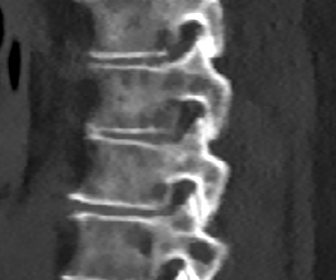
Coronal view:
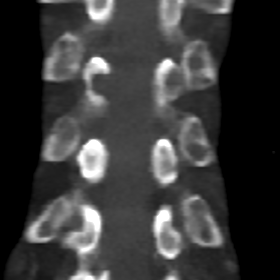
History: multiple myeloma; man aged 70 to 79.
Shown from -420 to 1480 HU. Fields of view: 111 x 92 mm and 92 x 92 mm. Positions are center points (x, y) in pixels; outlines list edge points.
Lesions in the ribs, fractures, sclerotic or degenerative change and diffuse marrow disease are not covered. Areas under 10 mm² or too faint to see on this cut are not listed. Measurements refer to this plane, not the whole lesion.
Spine CT, one level in sagittal and coronal reformats, monoenergetic 40 keV image; low-dose technique without contrast.
The pictures show the thoracic spine.
Centered on T7. Neighbors in view: T6, T8 and T9.
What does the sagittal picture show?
- 7 mm focal lytic lesion, at center (163, 39).
- 14 mm focal lytic lesion, outline (169, 99) (174, 100) (170, 111) (170, 126) (156, 127) (151, 123) (144, 127) (140, 125) (140, 118) (152, 118) (155, 111).
- 8 mm focal lytic lesion, at center (173, 79).
- 6 mm focal lytic lesion, at center (157, 190).
- 12 mm focal lytic lesion, at center (139, 239).
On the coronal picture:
- 8 mm focal lytic lesion, at center (100, 84).
- 6 mm focal lytic lesion, at center (174, 78).
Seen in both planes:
Sagittal center (173, 79) matches coronal center (174, 78); AP 7 mm, transverse 5 mm, craniocaudal 6 mm.